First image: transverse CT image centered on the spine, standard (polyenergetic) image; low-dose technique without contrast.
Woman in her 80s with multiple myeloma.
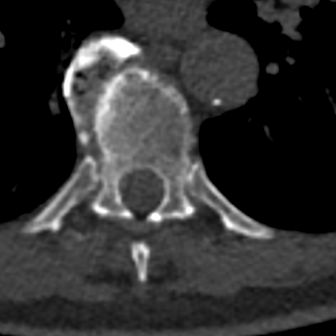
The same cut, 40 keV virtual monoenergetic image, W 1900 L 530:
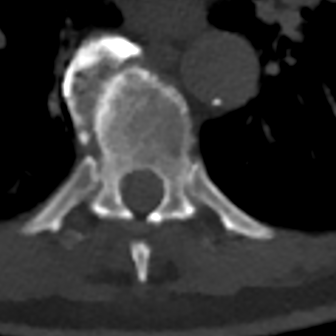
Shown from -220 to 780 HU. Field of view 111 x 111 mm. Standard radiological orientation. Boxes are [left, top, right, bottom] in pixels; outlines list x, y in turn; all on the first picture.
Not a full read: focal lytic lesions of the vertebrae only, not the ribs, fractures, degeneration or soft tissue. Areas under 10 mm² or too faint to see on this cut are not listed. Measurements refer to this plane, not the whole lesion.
Thoracic spine.
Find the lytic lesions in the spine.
No focal lytic lesion is marked on this image.